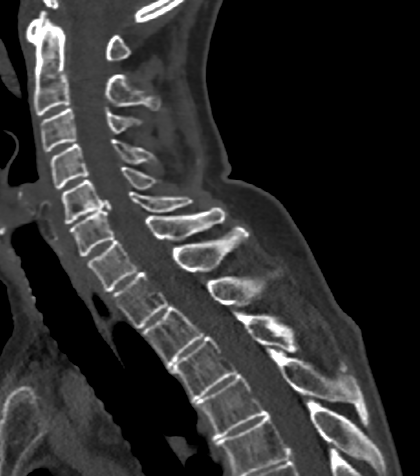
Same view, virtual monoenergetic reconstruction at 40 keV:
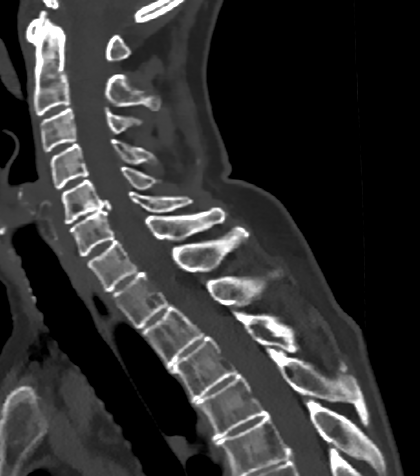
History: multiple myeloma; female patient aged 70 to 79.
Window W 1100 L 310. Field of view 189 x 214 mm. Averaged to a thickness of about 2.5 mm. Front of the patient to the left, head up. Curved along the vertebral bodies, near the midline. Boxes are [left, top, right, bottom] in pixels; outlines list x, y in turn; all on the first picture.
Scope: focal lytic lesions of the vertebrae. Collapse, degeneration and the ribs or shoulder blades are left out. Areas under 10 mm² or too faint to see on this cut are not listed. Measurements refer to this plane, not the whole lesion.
First image: sagittal reconstruction of a spine CT, standard (polyenergetic) image; low-dose technique without contrast.
Levels shown: C1 to T6.
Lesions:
- Focal lytic lesion, 6 by 3 mm, at [41, 80, 53, 87].
- Focal lytic lesion, 4 by 4 mm, at [72, 203, 81, 212].
- Focal lytic lesion, 14 by 5 mm, seen as 2 separate areas, of which the first was measured, [155, 329, 174, 358] and [162, 325, 174, 336].
- Focal lytic lesion, 9 by 4 mm, at [171, 313, 185, 328].
- Focal lytic lesion, 7 by 4 mm, at [184, 364, 195, 376].
- Focal lytic lesion, 15 by 5 mm, at [252, 325, 282, 341].
- Focal lytic lesion, 14 by 4 mm, at [211, 402, 227, 430].
- Focal lytic lesion, 12 by 4 mm, at [266, 426, 275, 450].